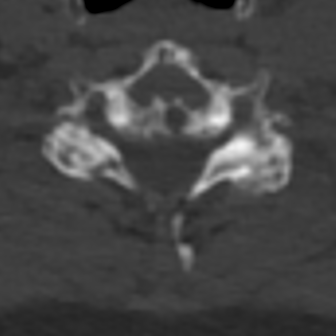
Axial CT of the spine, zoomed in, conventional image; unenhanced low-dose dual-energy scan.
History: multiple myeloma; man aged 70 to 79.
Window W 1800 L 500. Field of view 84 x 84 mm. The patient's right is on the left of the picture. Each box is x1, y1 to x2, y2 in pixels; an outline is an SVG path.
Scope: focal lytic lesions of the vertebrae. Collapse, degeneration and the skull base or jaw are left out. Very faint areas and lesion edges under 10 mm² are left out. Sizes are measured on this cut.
Cervical spine.
The vertebra's cross-section is at x1=42 y1=41 x2=291 y2=266.
Lesions:
- 2.0 x 1.1 cm focal osteolytic lesion, outline M157 64H172L200 84L208 96L205 104L190 106L180 98L167 100L154 94L146 105H141L130 91L133 84Z; about 40 HU inside.
- 0.6 x 0.5 cm focal osteolytic lesion, outline M173 107L185 115L184 122L176 129L167 122V113Z.